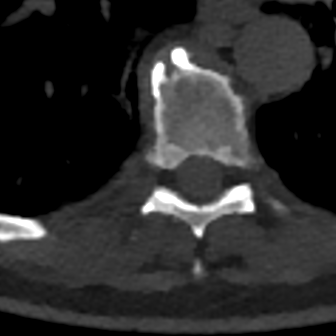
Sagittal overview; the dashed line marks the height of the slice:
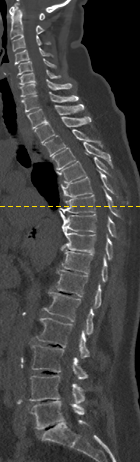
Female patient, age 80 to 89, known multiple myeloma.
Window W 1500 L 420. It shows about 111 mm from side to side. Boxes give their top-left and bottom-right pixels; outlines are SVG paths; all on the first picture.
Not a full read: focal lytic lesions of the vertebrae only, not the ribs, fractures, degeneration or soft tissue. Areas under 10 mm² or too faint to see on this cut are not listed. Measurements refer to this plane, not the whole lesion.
First image: axial CT of the spine, zoomed in, virtual monoenergetic reconstruction at 40 keV; low-dose technique without contrast.
Level: T8.
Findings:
No focal lytic lesion is marked on this image.